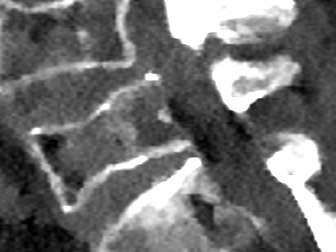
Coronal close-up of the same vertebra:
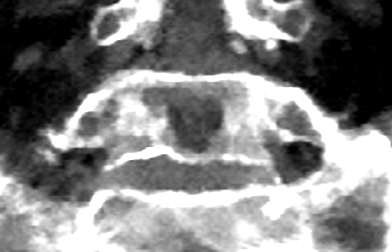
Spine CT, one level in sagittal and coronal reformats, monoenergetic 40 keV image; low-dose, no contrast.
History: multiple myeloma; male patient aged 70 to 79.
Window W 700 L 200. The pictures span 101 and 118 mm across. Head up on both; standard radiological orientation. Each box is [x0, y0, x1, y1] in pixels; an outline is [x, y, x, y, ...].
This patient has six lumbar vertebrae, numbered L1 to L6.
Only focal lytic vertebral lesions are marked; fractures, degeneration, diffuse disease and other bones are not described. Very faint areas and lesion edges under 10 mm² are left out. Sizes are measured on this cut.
The pictures show the lumbar spine.
Centered on L6. Also in view: L5.
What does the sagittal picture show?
- 9 mm focal osteolytic lesion, at [30, 14, 56, 42].
- Partly shown focal osteolytic lesion, at [84, 0, 125, 61].
- 11 mm focal osteolytic lesion, in 2 parts (size of the first), [41, 136, 63, 169] and [63, 172, 84, 188].
- 14 mm focal osteolytic lesion, at [132, 104, 174, 145].
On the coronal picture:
- 8 mm focal osteolytic lesion, at [97, 14, 116, 37].
- 17 mm focal osteolytic lesion, at [169, 100, 223, 153].
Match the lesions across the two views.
The lesion at [132, 104, 174, 145] (sagittal) is the one at [169, 100, 223, 153] (coronal): 13 mm front to back, 16 mm side to side, 16 mm tall.